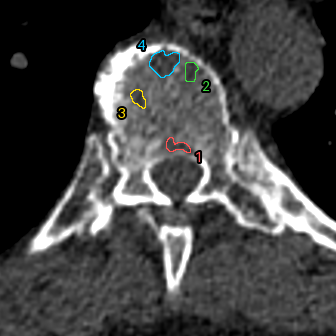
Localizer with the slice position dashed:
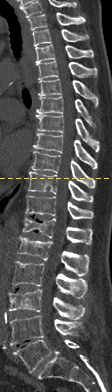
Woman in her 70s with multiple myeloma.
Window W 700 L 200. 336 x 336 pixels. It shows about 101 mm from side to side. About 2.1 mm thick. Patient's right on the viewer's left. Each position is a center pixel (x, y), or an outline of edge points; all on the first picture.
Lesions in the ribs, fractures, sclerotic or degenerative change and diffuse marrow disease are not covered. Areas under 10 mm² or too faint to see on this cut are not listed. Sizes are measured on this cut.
Top picture: transverse CT image centered on the spine, standard (polyenergetic) image; low-dose, no contrast.
Levels in the slice: T9 and T10.
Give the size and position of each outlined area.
1. 0.7 x 0.4 cm focal lytic lesion, at center (178, 144).
2. 0.6 x 0.3 cm focal lytic lesion, at center (191, 71).
3. 0.6 x 0.3 cm focal lytic lesion, at center (137, 98).
4. 0.9 x 0.7 cm focal lytic lesion, outline (162, 51) (165, 56) (178, 54) (178, 61) (172, 70) (163, 76) (150, 65) (152, 57).